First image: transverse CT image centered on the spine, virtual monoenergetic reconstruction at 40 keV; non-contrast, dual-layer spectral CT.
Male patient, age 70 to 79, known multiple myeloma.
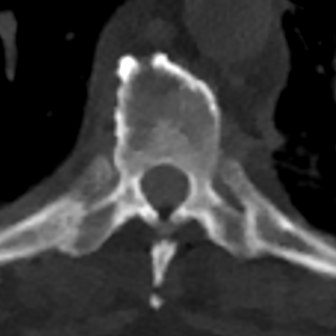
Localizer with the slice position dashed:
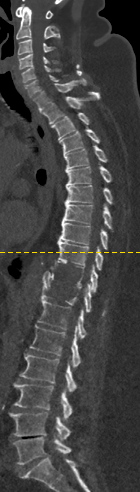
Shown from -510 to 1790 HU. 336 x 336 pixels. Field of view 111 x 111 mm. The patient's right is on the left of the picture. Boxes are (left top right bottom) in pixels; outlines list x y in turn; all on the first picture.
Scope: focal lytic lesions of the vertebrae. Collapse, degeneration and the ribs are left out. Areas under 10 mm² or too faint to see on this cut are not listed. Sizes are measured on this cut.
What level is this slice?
Levels in the slice: T8 and T9.
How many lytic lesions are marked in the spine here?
One focal osteolytic lesion.
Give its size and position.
15 mm focal osteolytic lesion, at (135 69 178 97).